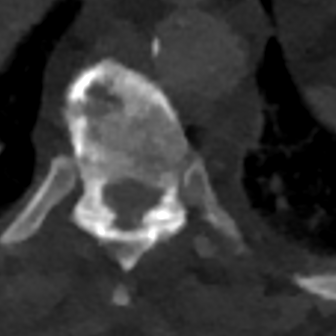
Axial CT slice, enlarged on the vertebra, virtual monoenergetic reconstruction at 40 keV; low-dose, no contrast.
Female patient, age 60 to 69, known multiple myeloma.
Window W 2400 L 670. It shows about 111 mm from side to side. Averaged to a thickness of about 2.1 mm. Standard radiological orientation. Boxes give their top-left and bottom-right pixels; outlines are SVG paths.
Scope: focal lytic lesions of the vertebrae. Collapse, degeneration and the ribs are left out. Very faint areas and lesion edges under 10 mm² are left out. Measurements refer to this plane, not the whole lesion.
Thoracic spine.
Vertebra: x1=66 y1=60 x2=186 y2=221.
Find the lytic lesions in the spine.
Focal lytic lesion, 13 mm, at x1=84 y1=85 x2=121 y2=118.